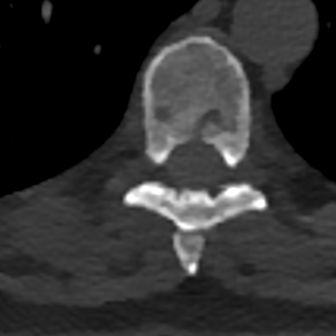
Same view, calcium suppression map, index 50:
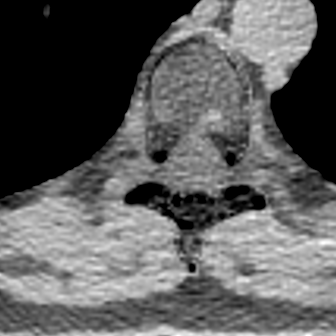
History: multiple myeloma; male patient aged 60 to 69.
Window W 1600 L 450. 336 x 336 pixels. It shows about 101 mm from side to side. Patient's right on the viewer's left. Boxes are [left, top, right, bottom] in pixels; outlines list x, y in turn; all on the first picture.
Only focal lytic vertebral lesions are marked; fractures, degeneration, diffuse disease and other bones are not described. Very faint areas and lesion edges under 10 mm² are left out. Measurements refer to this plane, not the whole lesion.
First image: axial CT slice, enlarged on the vertebra, virtual monoenergetic reconstruction at 40 keV; unenhanced low-dose dual-energy scan.
The slice lies in the thoracic spine.
Vertebra: [126, 37, 266, 231].
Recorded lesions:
Focal lytic lesion, 5 by 4 mm, at [155, 106, 169, 121]. Focal lytic lesion, 9 by 5 mm, at [196, 109, 223, 129].
In all, two focal lytic lesions on this image. Largest: 9 by 5 mm.